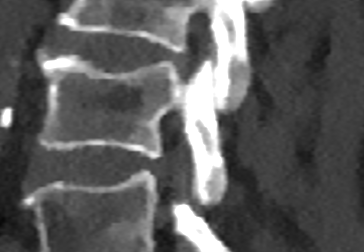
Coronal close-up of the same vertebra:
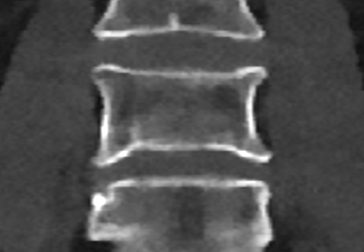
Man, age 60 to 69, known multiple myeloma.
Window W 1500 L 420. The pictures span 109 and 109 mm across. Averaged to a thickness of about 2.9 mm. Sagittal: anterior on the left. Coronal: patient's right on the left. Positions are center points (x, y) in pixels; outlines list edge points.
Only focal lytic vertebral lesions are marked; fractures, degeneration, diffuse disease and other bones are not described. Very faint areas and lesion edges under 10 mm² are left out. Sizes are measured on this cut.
Sagittal and coronal CT close-ups of one vertebra, monoenergetic 40 keV image; low-dose technique without contrast.
Region: lumbar spine.
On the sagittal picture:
- 11 x 7 mm focal lytic lesion, at center (124, 96).
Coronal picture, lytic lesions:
Partly shown focal lytic lesion, at center (197, 12).
9 x 7 mm focal lytic lesion, at center (225, 96).
13 x 9 mm focal lytic lesion, at center (187, 224).
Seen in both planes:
The lesion at center (124, 96) (sagittal) is the one at center (225, 96) (coronal): 11 mm front to back, 8 mm side to side, 7 mm tall.